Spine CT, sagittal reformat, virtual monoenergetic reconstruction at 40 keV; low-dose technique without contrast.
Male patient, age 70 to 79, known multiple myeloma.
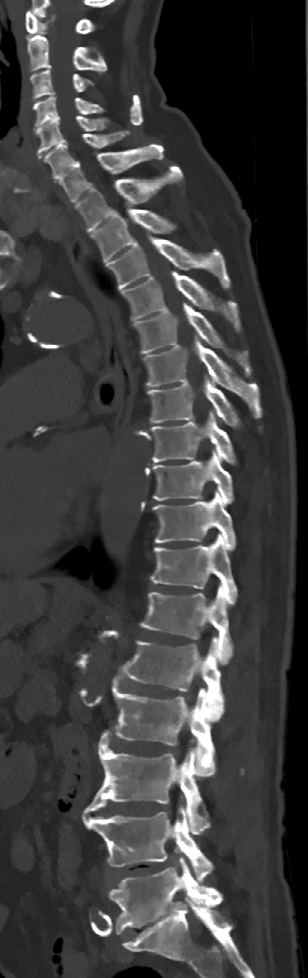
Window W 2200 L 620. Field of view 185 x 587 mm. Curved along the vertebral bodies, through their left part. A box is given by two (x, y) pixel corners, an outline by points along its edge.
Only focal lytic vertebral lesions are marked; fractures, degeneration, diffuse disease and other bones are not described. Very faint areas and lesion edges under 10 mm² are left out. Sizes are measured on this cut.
Vertebrae in view: C1 to L5.
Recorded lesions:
Focal osteolytic lesion, 6 x 4 mm, at (44, 131)-(50, 140). Focal osteolytic lesion, 8 x 6 mm, at (140, 295)-(150, 306). 11 x 8 mm focal osteolytic lesion, at (145, 322)-(159, 335).
Total: three focal osteolytic lesions. The largest measures 11 x 8 mm.